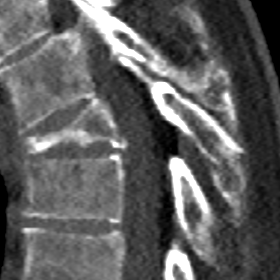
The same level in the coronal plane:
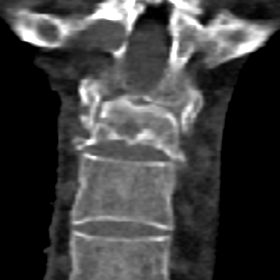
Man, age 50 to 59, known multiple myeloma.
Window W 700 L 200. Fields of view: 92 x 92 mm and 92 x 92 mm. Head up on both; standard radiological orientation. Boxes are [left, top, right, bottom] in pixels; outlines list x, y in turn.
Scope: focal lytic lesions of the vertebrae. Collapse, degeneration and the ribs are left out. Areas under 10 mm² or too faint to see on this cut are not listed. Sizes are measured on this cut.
Spine CT, one level in sagittal and coronal reformats, conventional reconstruction; non-contrast, dual-layer spectral CT.
Region: thoracic spine.
The pictures are centered on T6. Also in view: T4, T5, T7 and T8.
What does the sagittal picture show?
Osteolytic lesion, 0.6 x 0.5 cm, at [48, 77, 65, 94]. Osteolytic lesion, 0.8 x 0.5 cm, at [86, 119, 108, 134]. Osteolytic lesion, 0.8 x 0.5 cm, at [66, 164, 82, 187].
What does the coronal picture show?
1.4 x 0.8 cm osteolytic lesion, at [84, 21, 124, 47]. Osteolytic lesion, 0.7 x 0.5 cm, at [119, 120, 139, 134]. Partly visible osteolytic lesion, at [81, 248, 92, 279].
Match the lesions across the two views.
Sagittal [86, 119, 108, 134] matches coronal [119, 120, 139, 134]; AP 7 mm, transverse 7 mm, craniocaudal 5 mm.